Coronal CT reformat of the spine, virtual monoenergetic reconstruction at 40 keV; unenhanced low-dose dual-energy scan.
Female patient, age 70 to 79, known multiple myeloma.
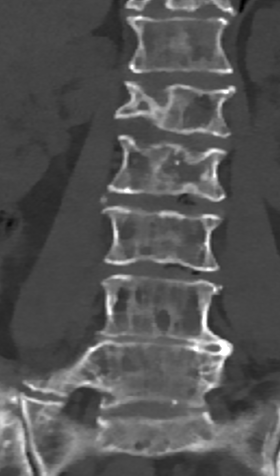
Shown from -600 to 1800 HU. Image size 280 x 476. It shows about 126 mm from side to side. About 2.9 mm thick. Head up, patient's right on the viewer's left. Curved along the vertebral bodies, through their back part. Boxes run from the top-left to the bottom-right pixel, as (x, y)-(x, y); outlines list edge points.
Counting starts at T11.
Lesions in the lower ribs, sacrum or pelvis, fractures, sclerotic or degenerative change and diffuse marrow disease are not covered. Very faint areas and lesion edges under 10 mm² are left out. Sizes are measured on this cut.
The image shows T11 to L5.
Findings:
| Label | Size on this cut | Position |
|---|---|---|
| osteolytic lesion | 13 x 6 mm | (142, 24)-(156, 52) |
| osteolytic lesion | 6 x 3 mm | (163, 49)-(169, 60) |
| osteolytic lesion | 8 x 7 mm | (192, 45)-(208, 59) |
| osteolytic lesion | 5 x 3 mm | (138, 102)-(147, 109) |
| osteolytic lesion | 18 x 12 mm | (183, 94)-(215, 126) |
| osteolytic lesion | 17 x 9 mm | (127, 151)-(147, 187) |
| osteolytic lesion | 18 x 12 mm | (163, 153)-(202, 183) |
| osteolytic lesion | 11 x 8 mm | seen as 3 separate areas, of which the first was measured, (118, 217)-(134, 240), (185, 222)-(204, 244) and (140, 247)-(152, 254) |
| osteolytic lesion | 21 x 8 mm | seen as 4 separate areas, of which the first was measured, (181, 290)-(199, 335), (114, 287)-(128, 319), (155, 310)-(169, 330) and (135, 289)-(147, 302) |
| osteolytic lesion | 10 x 5 mm | (95, 353)-(107, 374) |